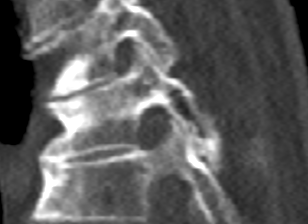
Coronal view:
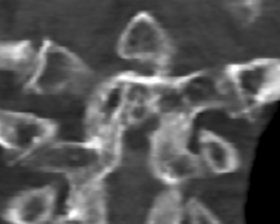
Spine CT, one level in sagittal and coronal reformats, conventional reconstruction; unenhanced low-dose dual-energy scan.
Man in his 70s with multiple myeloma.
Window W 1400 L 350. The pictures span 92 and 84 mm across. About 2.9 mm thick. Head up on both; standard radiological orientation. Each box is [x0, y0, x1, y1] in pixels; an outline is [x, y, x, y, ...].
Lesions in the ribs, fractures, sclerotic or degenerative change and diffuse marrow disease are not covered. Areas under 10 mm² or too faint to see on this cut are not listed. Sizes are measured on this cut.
Thoracic spine.
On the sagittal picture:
- Lytic lesion, 6 mm, at [176, 101, 188, 118].
- Lytic lesion, 5 mm, at [101, 186, 113, 203].
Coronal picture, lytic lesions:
- Lytic lesion, 5 mm, at [105, 93, 117, 109].
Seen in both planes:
The lesion at [176, 101, 188, 118] (sagittal) is the one at [105, 93, 117, 109] (coronal): 4 mm front to back, 4 mm side to side, 5 mm tall.